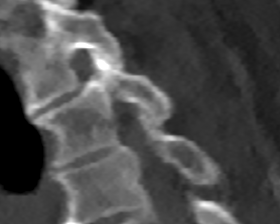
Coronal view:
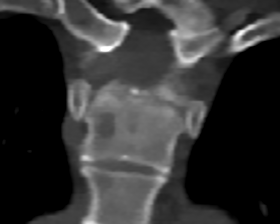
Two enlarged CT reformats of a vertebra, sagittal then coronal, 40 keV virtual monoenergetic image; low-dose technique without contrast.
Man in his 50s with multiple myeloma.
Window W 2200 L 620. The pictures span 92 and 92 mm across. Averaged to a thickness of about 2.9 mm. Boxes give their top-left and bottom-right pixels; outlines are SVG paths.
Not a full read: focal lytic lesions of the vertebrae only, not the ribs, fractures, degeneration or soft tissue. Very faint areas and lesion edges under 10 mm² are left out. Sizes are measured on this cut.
The pictures show the thoracic spine.
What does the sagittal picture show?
| Finding | Size | Location |
|---|---|---|
| lytic lesion | 0.9 x 0.6 cm | x1=46 y1=51 x2=65 y2=78 |
| lytic lesion | 2.0 x 0.8 cm | x1=52 y1=110 x2=112 y2=134 |
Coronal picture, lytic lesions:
| Label | Size on this cut | Position |
|---|---|---|
| lytic lesion | 0.8 x 0.6 cm | x1=97 y1=114 x2=114 y2=137 |
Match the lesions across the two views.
Sagittal x1=52 y1=110 x2=112 y2=134 matches coronal x1=97 y1=114 x2=114 y2=137; AP 20 mm, transverse 6 mm, craniocaudal 8 mm.